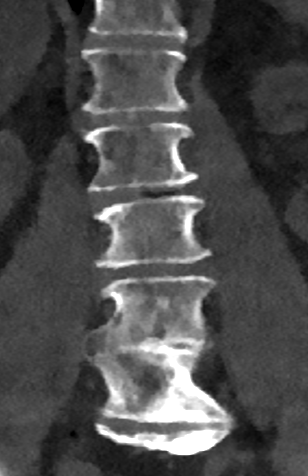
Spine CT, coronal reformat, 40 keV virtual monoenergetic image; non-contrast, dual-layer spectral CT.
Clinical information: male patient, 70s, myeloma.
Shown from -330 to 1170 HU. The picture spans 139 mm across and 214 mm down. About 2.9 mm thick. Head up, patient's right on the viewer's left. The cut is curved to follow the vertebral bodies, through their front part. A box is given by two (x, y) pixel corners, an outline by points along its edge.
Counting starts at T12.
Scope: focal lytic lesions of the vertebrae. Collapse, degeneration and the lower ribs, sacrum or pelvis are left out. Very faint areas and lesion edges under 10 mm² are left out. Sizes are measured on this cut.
Levels shown: T12 to L5.
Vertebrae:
T12: (90, 0)-(185, 38); L1: (81, 49)-(184, 112); L2: (86, 124)-(195, 189); L3: (97, 196)-(208, 265); L4: (103, 276)-(213, 349); L5: (98, 347)-(228, 421)
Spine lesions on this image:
Focal lytic lesion, 10 x 7 mm, at (106, 54)-(124, 71). 7 x 4 mm focal lytic lesion, at (154, 152)-(164, 166). 6 x 3 mm focal lytic lesion, at (168, 232)-(180, 238). Focal lytic lesion, 6 x 3 mm, at (114, 313)-(121, 324). Focal lytic lesion, 21 x 13 mm, outline (144, 282) (151, 284) (156, 292) (159, 284) (164, 284) (173, 295) (154, 295) (152, 297) (154, 303) (151, 311) (148, 311) (144, 306) (147, 298) (144, 289) (142, 287) (127, 287) (129, 283) (140, 284). 8 x 7 mm focal lytic lesion, at (149, 323)-(165, 338). Focal lytic lesion, 17 x 12 mm, in 2 parts (size of the first), (133, 366)-(161, 401) and (118, 356)-(134, 369).
In all, seven focal lytic lesions on this image. Largest: 21 x 13 mm.